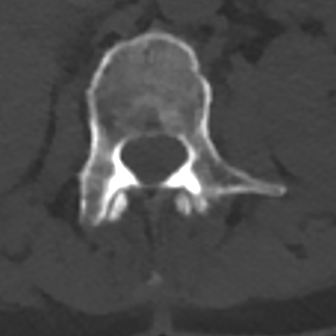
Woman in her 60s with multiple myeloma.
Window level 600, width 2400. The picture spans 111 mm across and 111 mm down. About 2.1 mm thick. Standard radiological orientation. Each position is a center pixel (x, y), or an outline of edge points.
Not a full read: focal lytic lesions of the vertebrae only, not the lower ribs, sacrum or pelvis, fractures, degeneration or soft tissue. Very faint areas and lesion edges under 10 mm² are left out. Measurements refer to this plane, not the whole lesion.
Spine CT, axial close-up, monoenergetic 40 keV image; non-contrast, dual-layer spectral CT.
Lumbar spine.
Levels in the slice: L1 and L2.
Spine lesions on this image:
7 mm focal osteolytic lesion, at center (107, 122).
Summary: one focal osteolytic lesion.